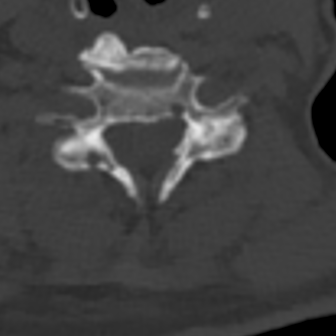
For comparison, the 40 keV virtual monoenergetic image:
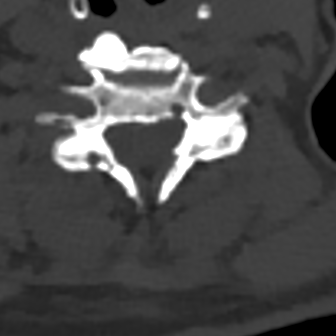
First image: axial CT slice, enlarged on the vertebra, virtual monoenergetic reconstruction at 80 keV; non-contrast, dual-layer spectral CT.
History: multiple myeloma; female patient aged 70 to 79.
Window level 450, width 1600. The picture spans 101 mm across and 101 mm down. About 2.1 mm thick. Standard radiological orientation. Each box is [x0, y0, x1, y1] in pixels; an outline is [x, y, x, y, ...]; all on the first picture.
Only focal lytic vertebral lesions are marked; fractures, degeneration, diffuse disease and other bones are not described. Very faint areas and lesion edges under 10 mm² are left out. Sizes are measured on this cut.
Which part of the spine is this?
Region: cervical spine.
Levels in the slice: C5 and C6.
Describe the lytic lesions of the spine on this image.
No lytic lesion is recorded on this cut.